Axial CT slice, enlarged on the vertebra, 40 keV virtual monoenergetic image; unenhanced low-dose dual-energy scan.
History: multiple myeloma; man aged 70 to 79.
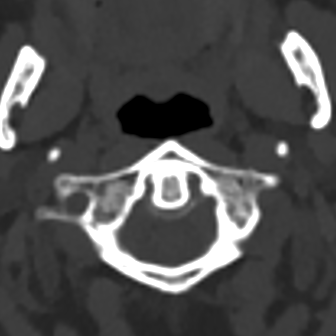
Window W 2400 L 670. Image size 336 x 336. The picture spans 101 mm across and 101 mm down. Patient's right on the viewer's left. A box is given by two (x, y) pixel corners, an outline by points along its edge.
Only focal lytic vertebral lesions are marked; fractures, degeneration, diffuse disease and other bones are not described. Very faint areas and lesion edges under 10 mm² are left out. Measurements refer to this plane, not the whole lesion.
The slice cuts parts of C1 and C2.
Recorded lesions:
No lytic lesion was outlined on this cut.